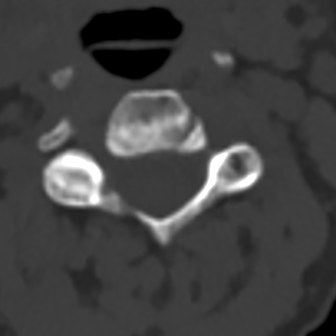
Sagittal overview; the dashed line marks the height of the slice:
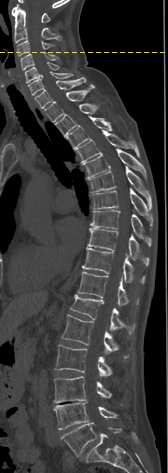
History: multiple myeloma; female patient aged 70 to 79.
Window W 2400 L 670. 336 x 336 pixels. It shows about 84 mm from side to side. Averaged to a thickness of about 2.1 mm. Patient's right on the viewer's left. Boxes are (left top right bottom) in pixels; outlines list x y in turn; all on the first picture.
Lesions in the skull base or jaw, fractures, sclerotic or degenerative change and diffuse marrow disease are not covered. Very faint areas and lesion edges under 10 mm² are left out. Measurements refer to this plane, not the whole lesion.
Top picture: transverse CT image centered on the spine, 40 keV virtual monoenergetic image; unenhanced low-dose dual-energy scan.
The slice cuts parts of C3 and C4.
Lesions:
No focal lytic lesion is marked on this image.